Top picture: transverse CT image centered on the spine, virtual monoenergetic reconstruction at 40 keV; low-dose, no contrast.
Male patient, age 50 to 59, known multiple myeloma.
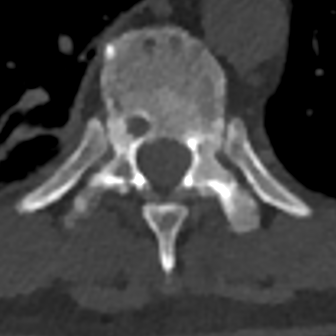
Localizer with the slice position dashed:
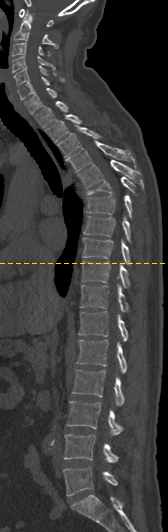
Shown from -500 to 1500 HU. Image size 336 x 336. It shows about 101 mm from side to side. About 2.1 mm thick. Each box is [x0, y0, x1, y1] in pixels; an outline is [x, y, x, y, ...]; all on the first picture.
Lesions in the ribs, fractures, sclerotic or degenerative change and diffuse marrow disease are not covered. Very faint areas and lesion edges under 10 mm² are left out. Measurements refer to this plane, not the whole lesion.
Levels in the slice: T9 and T10.
Lesions:
- 7 x 6 mm osteolytic lesion, at [127, 118, 148, 136].
- 5 x 4 mm osteolytic lesion, at [143, 38, 155, 54].